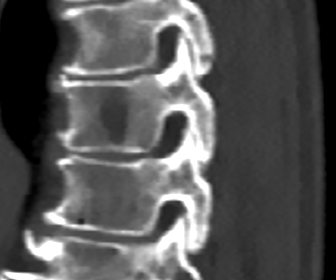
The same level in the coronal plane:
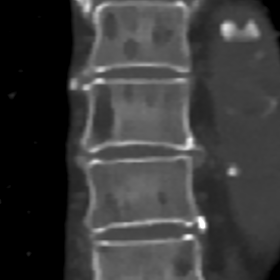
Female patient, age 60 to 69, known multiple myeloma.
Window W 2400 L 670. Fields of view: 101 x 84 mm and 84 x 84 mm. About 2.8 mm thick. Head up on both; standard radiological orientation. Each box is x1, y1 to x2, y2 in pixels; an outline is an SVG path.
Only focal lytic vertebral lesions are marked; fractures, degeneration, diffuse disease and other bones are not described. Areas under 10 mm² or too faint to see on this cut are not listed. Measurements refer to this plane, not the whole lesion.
Spine CT, one level in sagittal and coronal reformats, virtual monoenergetic reconstruction at 40 keV; low-dose, no contrast.
Region: thoracic spine.
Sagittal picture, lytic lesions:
- Focal osteolytic lesion, 18 by 8 mm, outline M109 86L121 87L124 90L127 128L120 143H112L106 138V130L100 120V104L103 100L100 94Z.
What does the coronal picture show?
Focal osteolytic lesion, 7 by 4 mm, at x1=105 y1=14 x2=117 y2=37.
Focal osteolytic lesion, 5 by 3 mm, at x1=124 y1=40 x2=135 y2=57.
Focal osteolytic lesion, 8 by 6 mm, outline M158 19L166 30L172 31V35L163 43H156L152 36Z.
Focal osteolytic lesion, 17 by 6 mm, outline M100 84H105L110 89V105L113 109L110 136L103 141H97L93 136L96 87Z.
Focal osteolytic lesion, 8 by 4 mm, at x1=104 y1=194 x2=120 y2=219.
Focal osteolytic lesion, 10 by 5 mm, outline M189 243L191 269L185 275H178L174 263L181 255V250Z.
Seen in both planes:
The lesion at x1=100 y1=86 x2=127 y2=143 (sagittal) is the one at x1=93 y1=84 x2=113 y2=141 (coronal): 8 mm front to back, 6 mm side to side, 17 mm tall.